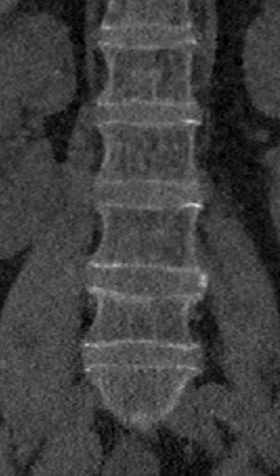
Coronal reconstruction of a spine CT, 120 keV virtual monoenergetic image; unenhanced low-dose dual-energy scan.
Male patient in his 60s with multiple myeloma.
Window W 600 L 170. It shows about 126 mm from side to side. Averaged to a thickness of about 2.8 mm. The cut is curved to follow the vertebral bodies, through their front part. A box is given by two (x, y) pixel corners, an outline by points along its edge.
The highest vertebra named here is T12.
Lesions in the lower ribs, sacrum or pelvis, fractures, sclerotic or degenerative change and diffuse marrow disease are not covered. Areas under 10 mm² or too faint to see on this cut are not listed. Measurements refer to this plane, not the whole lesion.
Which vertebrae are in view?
Levels shown: T12 to L5.
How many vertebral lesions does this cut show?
Three osteolytic lesions.
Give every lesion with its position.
- Osteolytic lesion, 7 x 5 mm, at (113, 72)-(124, 86).
- Osteolytic lesion, 17 x 7 mm, seen as 2 separate areas, of which the first was measured, outline (157, 50) (165, 50) (167, 54) (165, 57) (170, 61) (170, 77) (163, 86) (159, 86) (158, 84) (162, 79) (162, 73) (165, 67) (161, 61) (156, 60) (155, 55) and (172, 51)-(182, 66).
- Osteolytic lesion, 6 x 5 mm, at (175, 130)-(185, 140).